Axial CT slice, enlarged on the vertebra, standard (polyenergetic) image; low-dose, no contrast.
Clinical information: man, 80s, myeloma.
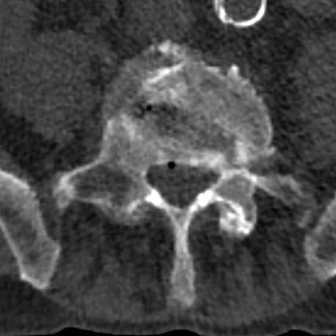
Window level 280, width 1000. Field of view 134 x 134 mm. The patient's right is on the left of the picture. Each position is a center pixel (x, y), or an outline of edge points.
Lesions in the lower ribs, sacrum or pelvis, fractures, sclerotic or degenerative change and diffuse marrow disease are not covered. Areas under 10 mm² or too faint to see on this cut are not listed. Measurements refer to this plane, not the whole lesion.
The slice lies in the lumbar spine.
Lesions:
No focal lytic lesion is marked on this image.